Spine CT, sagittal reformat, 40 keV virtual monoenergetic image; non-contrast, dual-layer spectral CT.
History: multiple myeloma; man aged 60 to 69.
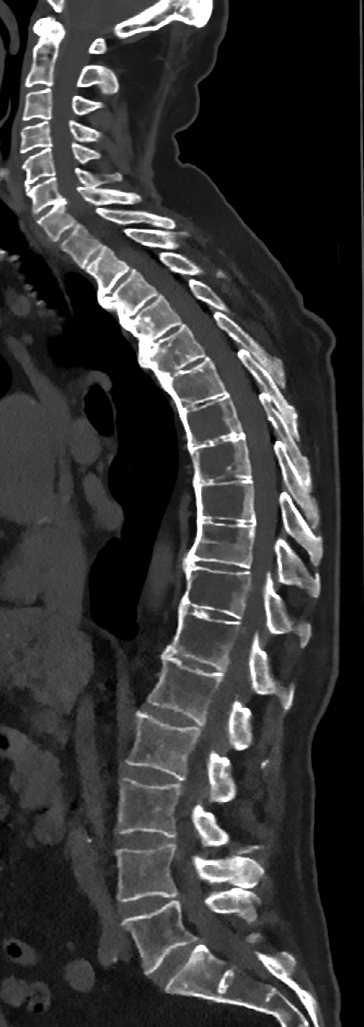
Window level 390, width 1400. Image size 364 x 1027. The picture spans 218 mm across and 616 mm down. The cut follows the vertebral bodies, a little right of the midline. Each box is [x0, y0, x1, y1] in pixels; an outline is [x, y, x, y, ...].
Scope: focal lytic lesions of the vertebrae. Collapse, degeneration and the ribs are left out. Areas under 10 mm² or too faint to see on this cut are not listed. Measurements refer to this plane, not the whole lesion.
Levels shown: C1 to L5.
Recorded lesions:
- Focal lytic lesion, 7 x 6 mm, at [31, 166, 42, 175].
- Focal lytic lesion, 5 x 3 mm, at [49, 191, 55, 198].
- Focal lytic lesion, 27 x 20 mm, seen as 2 separate areas, of which the first was measured, outline [215, 403, 220, 406, 222, 411, 221, 418, 229, 429, 226, 434, 199, 441, 194, 437, 189, 428, 187, 421, 188, 414] and outline [227, 442, 230, 442, 234, 450, 230, 464, 235, 466, 235, 469, 232, 470, 229, 465, 226, 467, 226, 470, 233, 475, 221, 474, 210, 477, 203, 473, 201, 471, 201, 452, 205, 448, 216, 447, 226, 444].
- Focal lytic lesion, 28 x 19 mm, outline [224, 485, 243, 487, 242, 512, 238, 516, 211, 515, 202, 503, 203, 487].
- Focal lytic lesion, 20 x 9 mm, at [205, 527, 237, 542].
- Focal lytic lesion, 33 x 22 mm, outline [198, 571, 235, 575, 238, 578, 240, 582, 238, 587, 230, 593, 232, 600, 229, 603, 229, 608, 196, 604, 189, 599, 191, 583, 199, 575].
- Focal lytic lesion, 34 x 23 mm, outline [186, 616, 194, 616, 205, 621, 232, 626, 227, 627, 224, 631, 225, 637, 217, 637, 208, 641, 211, 644, 211, 655, 194, 654, 186, 650, 179, 642].
- Focal lytic lesion, 37 x 26 mm, outline [168, 662, 175, 664, 179, 669, 214, 679, 214, 688, 209, 694, 211, 698, 206, 700, 201, 710, 196, 707, 179, 707, 172, 694, 168, 702, 157, 701, 158, 690, 165, 684].